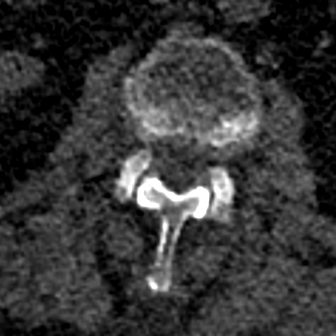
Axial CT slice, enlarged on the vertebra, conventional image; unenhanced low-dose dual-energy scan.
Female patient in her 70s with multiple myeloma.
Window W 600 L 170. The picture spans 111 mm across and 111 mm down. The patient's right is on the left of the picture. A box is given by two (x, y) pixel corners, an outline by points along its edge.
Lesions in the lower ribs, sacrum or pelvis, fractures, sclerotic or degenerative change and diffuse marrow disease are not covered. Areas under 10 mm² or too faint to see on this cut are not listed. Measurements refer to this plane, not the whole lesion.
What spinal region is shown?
The slice lies in the lumbar spine.
Vertebra: (115, 33)-(258, 220).
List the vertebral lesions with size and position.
No focal lytic lesion is marked on this image.